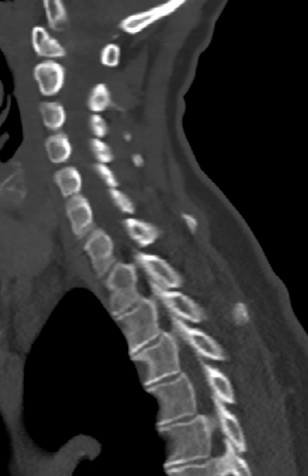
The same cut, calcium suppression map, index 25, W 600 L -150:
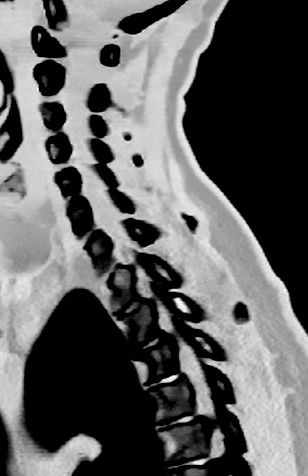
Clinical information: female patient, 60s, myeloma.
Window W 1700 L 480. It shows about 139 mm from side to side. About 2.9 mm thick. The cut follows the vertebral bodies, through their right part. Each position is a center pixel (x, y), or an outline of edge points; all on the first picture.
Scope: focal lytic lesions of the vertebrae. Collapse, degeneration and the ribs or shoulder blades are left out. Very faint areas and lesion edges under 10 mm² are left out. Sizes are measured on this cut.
First image: spine CT, sagittal reformat, standard (polyenergetic) image; low-dose technique without contrast.
Vertebrae in view: C1 to T6.
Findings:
No lytic lesion was outlined on this cut.